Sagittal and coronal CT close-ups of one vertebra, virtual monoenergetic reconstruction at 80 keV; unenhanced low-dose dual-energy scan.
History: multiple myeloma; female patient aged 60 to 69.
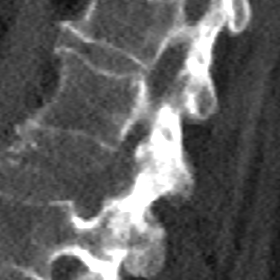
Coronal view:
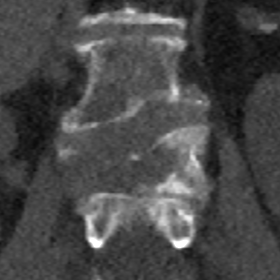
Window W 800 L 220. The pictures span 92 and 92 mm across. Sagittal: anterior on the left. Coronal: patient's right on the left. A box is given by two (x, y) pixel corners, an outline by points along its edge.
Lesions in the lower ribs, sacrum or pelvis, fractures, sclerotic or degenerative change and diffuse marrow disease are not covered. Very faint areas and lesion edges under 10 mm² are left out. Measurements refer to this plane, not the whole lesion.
Thoracic and lumbar spine.
Centered on L1. Neighbors in view: T11, T12, L2 and L3.
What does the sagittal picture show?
- Focal osteolytic lesion, 12 by 10 mm, at (47, 94)-(79, 128).
- Focal osteolytic lesion, partly visible, outline (0, 198) (18, 201) (23, 206) (57, 207) (62, 213) (65, 237) (59, 243) (50, 243) (36, 230) (31, 231) (27, 235) (27, 264) (18, 264) (14, 261) (14, 256) (22, 250) (25, 241) (23, 239) (17, 243) (2, 230).
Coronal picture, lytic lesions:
- Focal osteolytic lesion, 15 by 10 mm, at (85, 84)-(125, 121).
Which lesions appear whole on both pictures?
The lesion at (47, 94)-(79, 128) (sagittal) is the one at (85, 84)-(125, 121) (coronal): 11 mm front to back, 13 mm side to side, 12 mm tall.